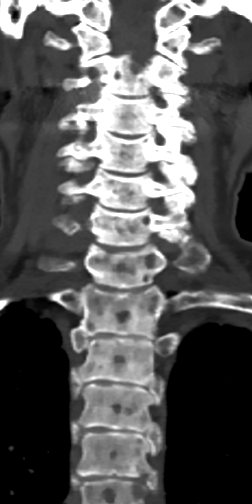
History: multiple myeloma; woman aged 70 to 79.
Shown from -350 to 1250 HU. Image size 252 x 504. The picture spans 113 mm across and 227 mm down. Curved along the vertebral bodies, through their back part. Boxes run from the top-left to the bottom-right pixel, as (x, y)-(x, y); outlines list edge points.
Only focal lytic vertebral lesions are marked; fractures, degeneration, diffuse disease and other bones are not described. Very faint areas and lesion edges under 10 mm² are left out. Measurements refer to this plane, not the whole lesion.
Coronal reconstruction of a spine CT, monoenergetic 40 keV image; unenhanced low-dose dual-energy scan.
Levels shown: C1 to T5.
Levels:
C1: (45, 24)-(219, 67); C2: (63, 56)-(187, 95); C3: (63, 87)-(194, 133); C4: (58, 121)-(195, 172); C5: (58, 159)-(196, 208); C6: (56, 194)-(192, 245); C7: (40, 229)-(209, 287); T1: (82, 284)-(163, 337); T2: (80, 339)-(154, 383); T3: (80, 385)-(150, 431); T4: (78, 433)-(148, 476); T5: (80, 479)-(144, 503)
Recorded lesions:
6 by 4 mm lytic lesion, at (145, 255)-(154, 267).
Partly shown lytic lesion, at (101, 488)-(115, 503).
7 by 5 mm lytic lesion, at (132, 484)-(142, 497).